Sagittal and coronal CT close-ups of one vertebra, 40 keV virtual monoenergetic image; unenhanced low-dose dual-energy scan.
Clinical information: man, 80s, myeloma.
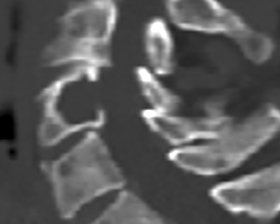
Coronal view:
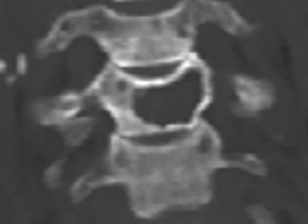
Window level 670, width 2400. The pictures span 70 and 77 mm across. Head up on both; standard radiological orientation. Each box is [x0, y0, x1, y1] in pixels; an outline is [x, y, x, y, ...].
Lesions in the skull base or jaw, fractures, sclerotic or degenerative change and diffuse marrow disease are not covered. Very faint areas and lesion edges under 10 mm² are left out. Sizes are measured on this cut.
Cervical spine.
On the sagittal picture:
Lytic lesion, 12 x 10 mm, at [56, 79, 98, 123].
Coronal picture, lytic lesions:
Lytic lesion, 19 x 12 mm, at [133, 69, 203, 126].
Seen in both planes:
The lesion at [56, 79, 98, 123] (sagittal) is the one at [133, 69, 203, 126] (coronal): 11 mm front to back, 18 mm side to side, 14 mm tall.